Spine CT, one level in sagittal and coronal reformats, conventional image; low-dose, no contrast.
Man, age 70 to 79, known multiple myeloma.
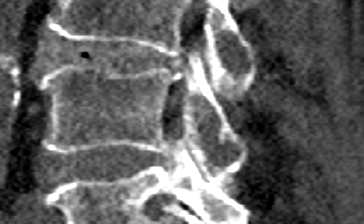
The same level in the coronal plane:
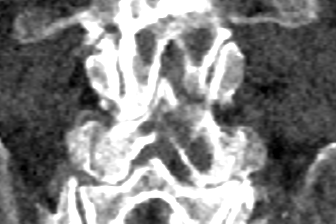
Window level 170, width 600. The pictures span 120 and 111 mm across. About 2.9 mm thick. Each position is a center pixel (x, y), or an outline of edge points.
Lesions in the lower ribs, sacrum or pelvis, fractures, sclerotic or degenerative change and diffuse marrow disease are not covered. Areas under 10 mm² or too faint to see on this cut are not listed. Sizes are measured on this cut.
Region: lumbar spine.
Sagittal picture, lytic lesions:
- Focal lytic lesion, 15 x 9 mm, outline (222, 34) (232, 34) (244, 48) (250, 62) (246, 71) (240, 73) (231, 71) (222, 61) (218, 51) (218, 41).
- Focal lytic lesion, 10 x 7 mm, outline (225, 143) (238, 147) (238, 152) (229, 162) (218, 165) (210, 158) (210, 151) (213, 145).
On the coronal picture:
Focal lytic lesion, 11 x 7 mm, outline (202, 28) (210, 37) (207, 41) (207, 48) (201, 57) (195, 60) (187, 48) (190, 41) (188, 34).
Focal lytic lesion, 10 x 6 mm, outline (198, 141) (201, 142) (209, 158) (203, 169) (191, 160) (188, 149) (192, 143).
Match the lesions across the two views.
Sagittal center (234, 53) matches coronal center (198, 44); AP 11 mm, transverse 8 mm, craniocaudal 13 mm.
Sagittal center (224, 154) matches coronal center (198, 155); AP 9 mm, transverse 7 mm, craniocaudal 9 mm.